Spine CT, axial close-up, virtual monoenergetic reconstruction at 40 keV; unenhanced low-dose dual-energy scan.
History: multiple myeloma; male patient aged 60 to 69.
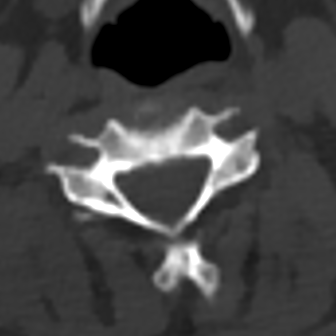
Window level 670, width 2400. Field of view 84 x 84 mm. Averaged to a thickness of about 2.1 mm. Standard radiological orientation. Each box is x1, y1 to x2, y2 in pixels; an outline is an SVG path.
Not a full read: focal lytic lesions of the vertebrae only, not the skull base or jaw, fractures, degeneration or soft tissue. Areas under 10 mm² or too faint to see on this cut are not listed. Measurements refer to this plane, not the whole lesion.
Cervical spine.
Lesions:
No lytic lesion was outlined on this cut.